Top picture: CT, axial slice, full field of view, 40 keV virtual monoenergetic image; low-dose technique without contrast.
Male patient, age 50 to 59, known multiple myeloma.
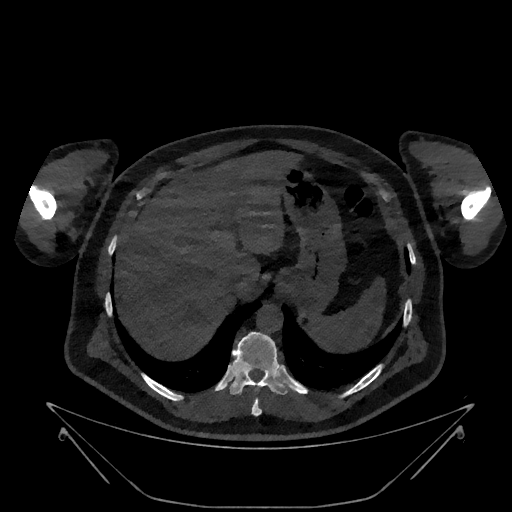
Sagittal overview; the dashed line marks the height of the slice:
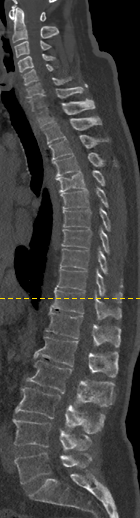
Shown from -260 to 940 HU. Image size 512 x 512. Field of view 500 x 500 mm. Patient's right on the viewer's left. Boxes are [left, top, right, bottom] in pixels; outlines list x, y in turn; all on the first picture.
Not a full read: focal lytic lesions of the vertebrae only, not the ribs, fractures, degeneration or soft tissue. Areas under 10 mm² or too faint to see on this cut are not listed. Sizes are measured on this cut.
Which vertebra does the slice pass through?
Levels in the slice: T10 and T11.
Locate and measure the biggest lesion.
No focal lytic lesion is marked on this image.